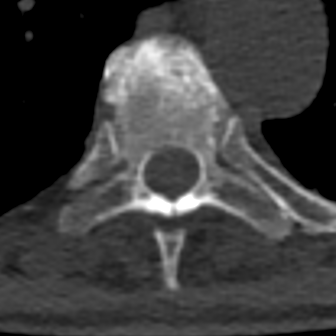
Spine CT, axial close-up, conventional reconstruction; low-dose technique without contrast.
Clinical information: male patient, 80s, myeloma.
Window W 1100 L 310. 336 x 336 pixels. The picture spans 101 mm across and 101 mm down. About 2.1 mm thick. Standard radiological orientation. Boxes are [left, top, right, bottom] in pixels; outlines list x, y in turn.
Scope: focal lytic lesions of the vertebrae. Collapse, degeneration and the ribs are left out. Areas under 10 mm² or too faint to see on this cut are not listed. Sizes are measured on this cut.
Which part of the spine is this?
Thoracic spine.
The vertebra's cross-section is at [60, 58, 290, 238].
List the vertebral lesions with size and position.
No focal lytic lesion is marked on this image.